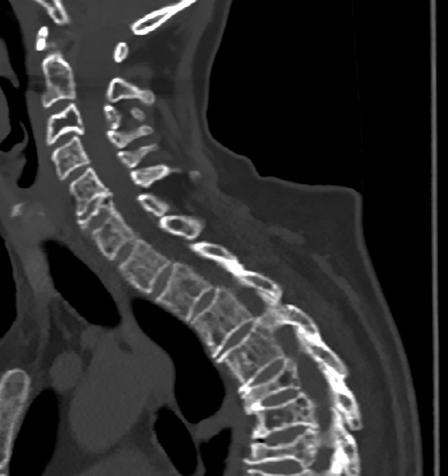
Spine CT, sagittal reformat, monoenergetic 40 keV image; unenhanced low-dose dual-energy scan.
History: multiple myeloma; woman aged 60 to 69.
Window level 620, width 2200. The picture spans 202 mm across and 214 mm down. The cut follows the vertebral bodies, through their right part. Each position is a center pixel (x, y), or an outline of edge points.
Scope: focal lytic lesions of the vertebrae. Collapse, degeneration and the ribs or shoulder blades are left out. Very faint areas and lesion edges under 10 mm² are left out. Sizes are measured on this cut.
The image shows C1 to T8.
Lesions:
12 mm focal lytic lesion, at center (58, 78).
13 mm focal lytic lesion, at center (65, 122).
7 mm focal lytic lesion, at center (105, 231).
9 mm focal lytic lesion, at center (189, 288).
8 mm focal lytic lesion, in 2 parts (size of the first), center (217, 335) and center (210, 317).
5 mm focal lytic lesion, at center (251, 356).
7 mm focal lytic lesion, at center (285, 377).
12 mm focal lytic lesion, at center (279, 419).